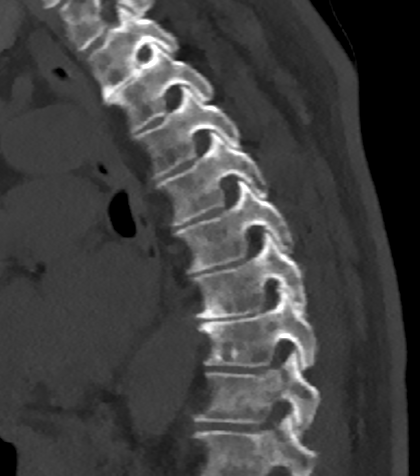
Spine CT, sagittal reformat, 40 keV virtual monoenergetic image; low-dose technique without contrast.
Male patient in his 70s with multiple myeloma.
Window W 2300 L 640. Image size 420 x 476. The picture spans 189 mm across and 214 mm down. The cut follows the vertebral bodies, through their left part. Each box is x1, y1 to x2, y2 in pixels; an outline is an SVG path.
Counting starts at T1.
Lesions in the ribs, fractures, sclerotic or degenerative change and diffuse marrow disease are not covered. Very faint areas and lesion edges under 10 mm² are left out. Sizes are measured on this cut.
Vertebrae in view: T1 to T10.
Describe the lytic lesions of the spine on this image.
[{"label": "osteolytic lesion", "size": "6 x 4 mm", "location": "x1=110 y1=72 x2=122 y2=81"},
{"label": "osteolytic lesion", "size": "6 x 5 mm", "location": "in 2 parts (size of the first), x1=129 y1=93 x2=139 y2=104 and x1=142 y1=105 x2=150 y2=115"},
{"label": "osteolytic lesion", "size": "6 x 4 mm", "location": "x1=166 y1=150 x2=174 y2=161"},
{"label": "osteolytic lesion", "size": "8 x 4 mm", "location": "x1=223 y1=343 x2=232 y2=359"},
{"label": "osteolytic lesion", "size": "8 x 5 mm", "location": "x1=251 y1=350 x2=267 y2=361"}]